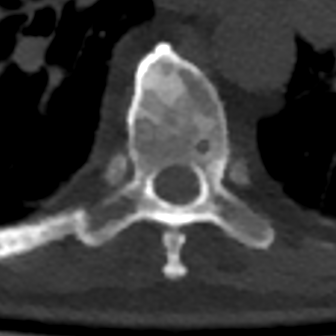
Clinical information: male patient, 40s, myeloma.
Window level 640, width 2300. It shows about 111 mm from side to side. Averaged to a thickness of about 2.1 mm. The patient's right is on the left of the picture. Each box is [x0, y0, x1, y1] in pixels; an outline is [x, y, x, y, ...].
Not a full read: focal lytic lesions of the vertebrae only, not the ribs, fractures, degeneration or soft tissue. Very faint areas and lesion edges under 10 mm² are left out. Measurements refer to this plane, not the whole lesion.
Axial CT slice, enlarged on the vertebra, virtual monoenergetic reconstruction at 40 keV; unenhanced low-dose dual-energy scan.
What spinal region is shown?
The slice lies in the thoracic spine.
Levels in the slice: T7 and T8.
The vertebra's cross-section is at [79, 45, 273, 248].
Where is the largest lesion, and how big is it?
- 5 x 4 mm osteolytic lesion, at [195, 140, 208, 153].